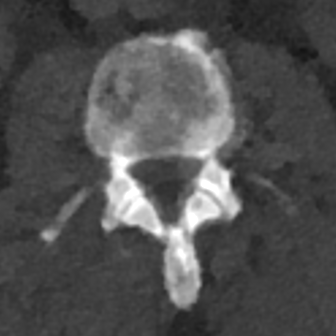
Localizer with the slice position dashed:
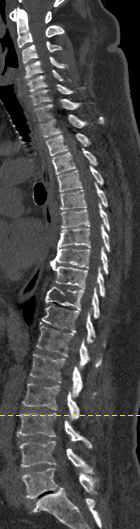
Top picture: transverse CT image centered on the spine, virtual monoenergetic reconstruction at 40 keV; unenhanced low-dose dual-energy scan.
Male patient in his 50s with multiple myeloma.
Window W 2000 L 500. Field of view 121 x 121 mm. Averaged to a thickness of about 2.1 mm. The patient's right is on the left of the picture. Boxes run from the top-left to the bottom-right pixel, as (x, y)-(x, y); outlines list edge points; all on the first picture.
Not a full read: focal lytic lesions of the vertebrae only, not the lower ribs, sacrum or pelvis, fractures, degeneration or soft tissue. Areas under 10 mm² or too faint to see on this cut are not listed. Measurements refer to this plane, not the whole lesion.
Levels in the slice: L2 and L3.
L3 lies at (42, 29)-(239, 240).
Findings:
[{"label": "focal osteolytic lesion", "size": "15 mm", "location": "in 2 parts (size of the first), outline (111, 70) (117, 74) (114, 80) (114, 89) (117, 93) (117, 98) (113, 100) (114, 111) (110, 107) (100, 104) (96, 99) (99, 93) (107, 87) (107, 77) and (121, 103)-(131, 115)"}]